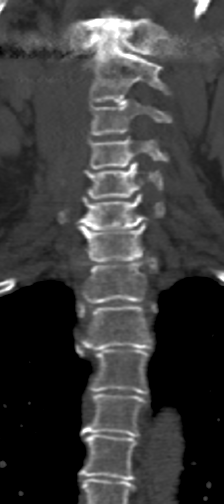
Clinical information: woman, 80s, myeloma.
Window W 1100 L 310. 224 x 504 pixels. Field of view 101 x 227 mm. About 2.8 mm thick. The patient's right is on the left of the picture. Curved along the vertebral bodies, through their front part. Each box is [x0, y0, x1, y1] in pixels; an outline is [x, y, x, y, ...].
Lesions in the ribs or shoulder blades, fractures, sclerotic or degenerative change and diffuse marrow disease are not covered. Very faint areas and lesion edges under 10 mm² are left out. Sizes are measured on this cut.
Coronal reconstruction of a spine CT, conventional reconstruction; unenhanced low-dose dual-energy scan.
Vertebrae in view: C1 to T6.
Lesions:
Lytic lesion, 8 x 4 mm, at [120, 67, 136, 76]. 6 x 4 mm lytic lesion, at [106, 209, 115, 220].
In all, two lytic lesions on this image. Largest: 8 x 4 mm.